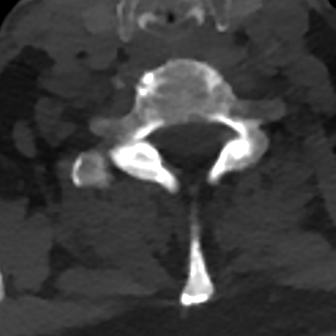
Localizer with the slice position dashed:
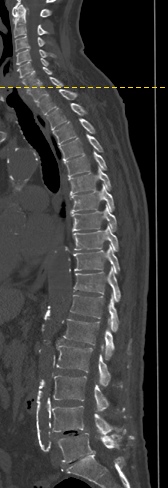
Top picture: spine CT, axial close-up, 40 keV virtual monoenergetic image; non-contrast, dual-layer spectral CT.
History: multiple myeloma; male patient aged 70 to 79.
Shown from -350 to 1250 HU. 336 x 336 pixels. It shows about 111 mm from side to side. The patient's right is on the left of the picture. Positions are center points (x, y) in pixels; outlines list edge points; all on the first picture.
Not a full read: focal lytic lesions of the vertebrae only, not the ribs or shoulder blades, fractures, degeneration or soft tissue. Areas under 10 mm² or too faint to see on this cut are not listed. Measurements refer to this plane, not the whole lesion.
The slice cuts parts of C6, C7 and T1.
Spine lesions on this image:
No focal lytic lesion is marked on this image.